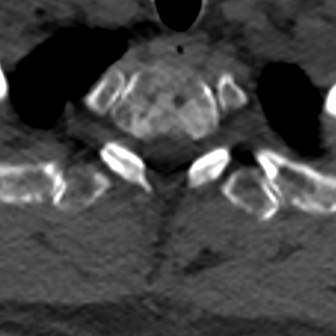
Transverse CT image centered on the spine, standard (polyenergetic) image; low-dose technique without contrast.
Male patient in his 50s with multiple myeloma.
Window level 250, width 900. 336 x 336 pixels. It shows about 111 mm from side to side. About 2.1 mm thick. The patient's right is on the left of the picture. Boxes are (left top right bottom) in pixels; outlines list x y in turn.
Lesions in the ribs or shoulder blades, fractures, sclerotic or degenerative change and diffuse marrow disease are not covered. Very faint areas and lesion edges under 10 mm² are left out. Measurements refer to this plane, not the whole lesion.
Region: thoracic spine.
The slice cuts parts of T1 and T2.
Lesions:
Lytic lesion, 7 x 4 mm, at (116 102 129 121). 4 x 4 mm lytic lesion, at (173 96 186 107).
In all, two lytic lesions on this image. Largest: 7 x 4 mm.